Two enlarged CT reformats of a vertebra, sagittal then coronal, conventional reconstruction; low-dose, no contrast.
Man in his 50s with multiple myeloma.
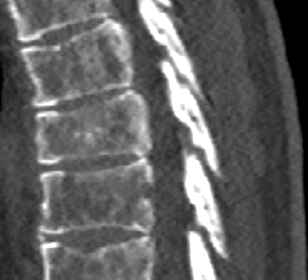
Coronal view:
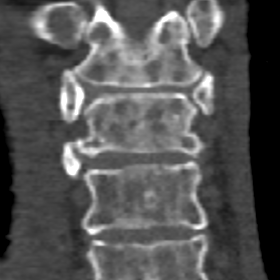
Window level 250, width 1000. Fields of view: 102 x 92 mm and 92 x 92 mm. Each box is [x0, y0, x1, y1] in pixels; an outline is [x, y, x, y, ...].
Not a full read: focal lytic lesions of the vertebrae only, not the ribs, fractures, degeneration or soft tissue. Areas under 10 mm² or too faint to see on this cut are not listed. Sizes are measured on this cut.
Region: thoracic spine.
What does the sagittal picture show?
Partly shown focal osteolytic lesion, at [24, 0, 65, 28].
11 mm focal osteolytic lesion, at [38, 69, 62, 95].
16 mm focal osteolytic lesion, in 2 parts (size of the first), [98, 37, 120, 81] and [72, 67, 83, 77].
12 mm focal osteolytic lesion, at [110, 109, 134, 141].
22 mm focal osteolytic lesion, outline [68, 171, 75, 172, 75, 183, 85, 185, 92, 203, 107, 198, 97, 196, 97, 189, 92, 186, 108, 188, 114, 197, 114, 202, 109, 205, 104, 218, 90, 217, 90, 212, 85, 210, 80, 214, 79, 221, 62, 219, 58, 225, 53, 225, 52, 200, 63, 197, 61, 184].
18 mm focal osteolytic lesion, outline [134, 173, 137, 174, 137, 181, 140, 184, 149, 185, 149, 196, 145, 197, 141, 192, 132, 208, 131, 221, 117, 223, 115, 220, 119, 216, 119, 211, 129, 197, 125, 188, 132, 188, 133, 185, 129, 179].
Partly shown focal osteolytic lesion, outline [75, 257, 80, 257, 88, 264, 99, 264, 100, 272, 92, 274, 85, 270, 80, 274, 80, 279, 52, 279, 54, 272, 67, 269].
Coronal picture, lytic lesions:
- 6 mm focal osteolytic lesion, at [87, 65, 103, 79].
- 7 mm focal osteolytic lesion, at [90, 24, 109, 43].
- 10 mm focal osteolytic lesion, in 2 parts (size of the first), [171, 48, 186, 79] and [147, 60, 159, 74].
- 5 mm focal osteolytic lesion, at [159, 28, 169, 43].
- 7 mm focal osteolytic lesion, at [110, 124, 123, 142].
- 9 mm focal osteolytic lesion, at [145, 108, 166, 132].
- 5 mm focal osteolytic lesion, at [170, 98, 181, 111].
- 16 mm focal osteolytic lesion, in 3 parts (size of the first), [93, 175, 117, 223], [121, 182, 143, 212] and [182, 203, 195, 215].
- 5 mm focal osteolytic lesion, at [154, 208, 164, 221].
- Partly shown focal osteolytic lesion, at [156, 251, 178, 279].
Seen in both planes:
The lesion at [110, 109, 134, 141] (sagittal) is the one at [145, 108, 166, 132] (coronal): 8 mm front to back, 7 mm side to side, 11 mm tall.
The lesion at [115, 173, 149, 223] (sagittal) is the one at [154, 208, 164, 221] (coronal): 11 mm front to back, 3 mm side to side, 17 mm tall.